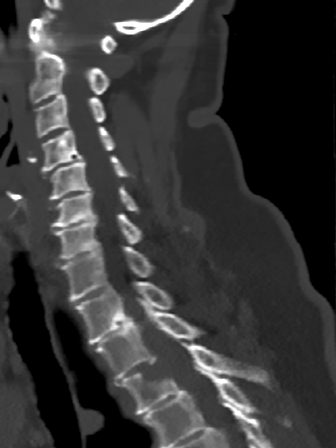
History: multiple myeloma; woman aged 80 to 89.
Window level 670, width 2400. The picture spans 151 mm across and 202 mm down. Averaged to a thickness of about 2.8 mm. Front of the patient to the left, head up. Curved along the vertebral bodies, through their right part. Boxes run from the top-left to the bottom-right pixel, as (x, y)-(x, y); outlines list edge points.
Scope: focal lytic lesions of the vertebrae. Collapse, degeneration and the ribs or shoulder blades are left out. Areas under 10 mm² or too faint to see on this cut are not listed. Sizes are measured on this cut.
Spine CT, sagittal reformat, monoenergetic 40 keV image; low-dose, no contrast.
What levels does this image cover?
Levels shown: C1 to T6.
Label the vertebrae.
C1: (29, 18)-(115, 52); C2: (30, 47)-(109, 103); C3: (34, 94)-(105, 136); C4: (42, 127)-(113, 170); C5: (48, 156)-(126, 199); C6: (52, 187)-(138, 226); C7: (54, 214)-(140, 258); T1: (61, 247)-(151, 300); T2: (75, 283)-(170, 342); T3: (98, 309)-(197, 377); T4: (120, 345)-(265, 414); T5: (143, 371)-(254, 447); T6: (177, 409)-(271, 447)
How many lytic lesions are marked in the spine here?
One focal lytic lesion.
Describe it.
Focal lytic lesion, 14 mm, seen as 2 separate areas, of which the first was measured, (136, 362)-(165, 380) and (141, 389)-(157, 400).